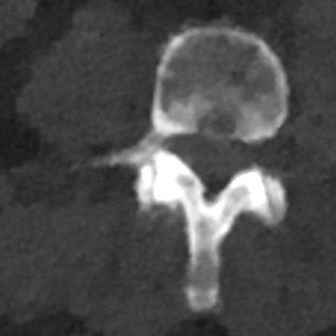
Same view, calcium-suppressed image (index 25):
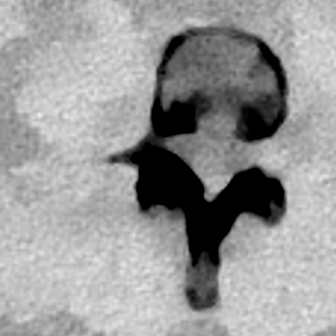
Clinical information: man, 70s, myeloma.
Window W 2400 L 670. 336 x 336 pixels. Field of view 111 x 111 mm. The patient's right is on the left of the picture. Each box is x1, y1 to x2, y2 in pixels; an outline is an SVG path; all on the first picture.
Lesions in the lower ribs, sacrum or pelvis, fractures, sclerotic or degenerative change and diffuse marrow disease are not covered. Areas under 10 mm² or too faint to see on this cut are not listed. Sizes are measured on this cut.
First image: axial CT slice, enlarged on the vertebra, virtual monoenergetic reconstruction at 40 keV; low-dose, no contrast.
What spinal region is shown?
Lumbar spine.
Vertebra: x1=109 y1=27 x2=286 y2=309.
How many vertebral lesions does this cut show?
One lytic lesion.
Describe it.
6 x 4 mm lytic lesion, at x1=230 y1=71 x2=244 y2=84.